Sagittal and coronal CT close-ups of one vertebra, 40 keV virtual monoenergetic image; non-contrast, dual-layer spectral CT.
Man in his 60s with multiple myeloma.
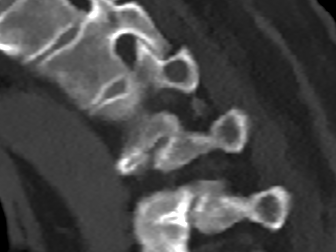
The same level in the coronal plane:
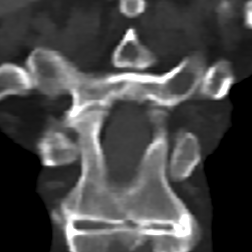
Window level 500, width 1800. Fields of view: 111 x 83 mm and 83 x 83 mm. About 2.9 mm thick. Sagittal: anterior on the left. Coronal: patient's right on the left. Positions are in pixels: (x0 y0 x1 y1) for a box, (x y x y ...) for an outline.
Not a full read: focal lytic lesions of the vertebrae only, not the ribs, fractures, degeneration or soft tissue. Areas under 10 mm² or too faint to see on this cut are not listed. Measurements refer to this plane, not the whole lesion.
Thoracic spine.
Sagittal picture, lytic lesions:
Lytic lesion, 8 x 7 mm, at (166 61 186 81).
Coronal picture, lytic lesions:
Lytic lesion, 8 x 6 mm, at (173 73 193 93).
Lytic lesion, partly visible, at (108 238 154 251).
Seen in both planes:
The lesion at (166 61 186 81) (sagittal) is the one at (173 73 193 93) (coronal): 7 mm front to back, 7 mm side to side, 7 mm tall.